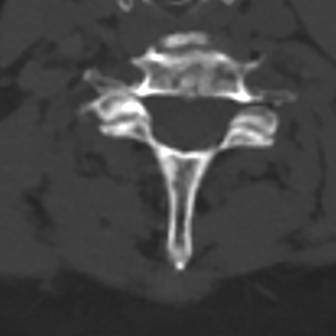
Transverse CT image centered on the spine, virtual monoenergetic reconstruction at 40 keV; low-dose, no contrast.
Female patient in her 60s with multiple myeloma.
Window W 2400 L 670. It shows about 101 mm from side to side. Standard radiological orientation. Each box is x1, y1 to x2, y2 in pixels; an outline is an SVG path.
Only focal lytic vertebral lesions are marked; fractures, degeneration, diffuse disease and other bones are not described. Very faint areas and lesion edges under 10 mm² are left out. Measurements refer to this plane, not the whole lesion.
The slice lies in the cervical spine.
Levels in the slice: C6 and C7.
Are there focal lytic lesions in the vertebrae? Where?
- Osteolytic lesion, 0.6 x 0.3 cm, at x1=217 y1=68 x2=235 y2=79.